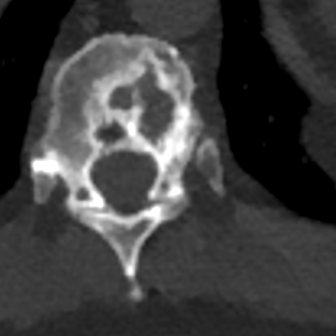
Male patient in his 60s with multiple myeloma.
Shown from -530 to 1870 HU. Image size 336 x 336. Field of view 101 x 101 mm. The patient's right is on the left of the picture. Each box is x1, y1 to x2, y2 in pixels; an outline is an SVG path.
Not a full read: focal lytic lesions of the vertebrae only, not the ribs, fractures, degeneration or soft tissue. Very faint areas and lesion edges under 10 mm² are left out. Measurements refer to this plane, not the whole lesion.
Axial CT slice, enlarged on the vertebra, 40 keV virtual monoenergetic image; low-dose technique without contrast.
The slice lies in the thoracic spine.
Levels in the slice: T10 and T11.
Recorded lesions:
Osteolytic lesion, 7 x 5 mm, at x1=99 y1=123 x2=121 y2=141. 8 x 6 mm osteolytic lesion, at x1=109 y1=87 x2=131 y2=108.
Summary: two osteolytic lesions.